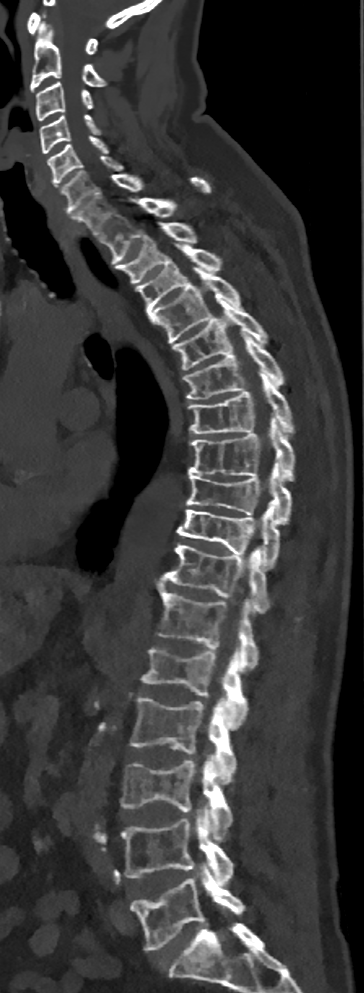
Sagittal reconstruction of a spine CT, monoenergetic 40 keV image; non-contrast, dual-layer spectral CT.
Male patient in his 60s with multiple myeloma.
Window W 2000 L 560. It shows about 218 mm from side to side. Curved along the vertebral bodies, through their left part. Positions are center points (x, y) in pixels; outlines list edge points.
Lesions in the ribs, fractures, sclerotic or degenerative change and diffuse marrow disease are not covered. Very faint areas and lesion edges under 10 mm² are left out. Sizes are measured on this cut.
Levels shown: C1 to L5.
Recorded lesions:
- 13 by 6 mm focal lytic lesion, at center (42, 63).
- 7 by 5 mm focal lytic lesion, at center (59, 160).
- 11 by 5 mm focal lytic lesion, at center (114, 240).
- 5 by 3 mm focal lytic lesion, at center (124, 228).
- 9 by 6 mm focal lytic lesion, at center (150, 292).
- 13 by 11 mm focal lytic lesion, at center (180, 313).
- 15 by 11 mm focal lytic lesion, in 2 parts (size of the first), center (205, 342) and center (193, 353).
- 7 by 3 mm focal lytic lesion, at center (201, 390).
- 17 by 11 mm focal lytic lesion, at center (221, 378).
- 14 by 11 mm focal lytic lesion, in 2 parts (size of the first), center (209, 418) and center (225, 416).
- 20 by 15 mm focal lytic lesion, in 2 parts (size of the first), center (238, 455) and center (208, 456).
- 13 by 11 mm focal lytic lesion, in 2 parts (size of the first), center (204, 490) and center (224, 495).
- 11 by 7 mm focal lytic lesion, in 3 parts (size of the first), center (211, 528), center (198, 523) and center (223, 524).
- 10 by 7 mm focal lytic lesion, in 6 parts (size of the first), center (191, 557), center (184, 574), center (219, 566), center (206, 579), center (204, 564) and center (231, 571).
- 14 by 6 mm focal lytic lesion, at center (174, 615).
- 9 by 6 mm focal lytic lesion, at center (210, 614).
- 17 by 11 mm focal lytic lesion, at center (172, 669).
- 11 by 6 mm focal lytic lesion, at center (144, 732).
- 8 by 7 mm focal lytic lesion, in 2 parts (size of the first), center (176, 781) and center (138, 788).
- 22 by 12 mm focal lytic lesion, in 2 parts (size of the first), center (139, 850) and center (170, 847).
- 14 by 9 mm focal lytic lesion, at center (154, 919).